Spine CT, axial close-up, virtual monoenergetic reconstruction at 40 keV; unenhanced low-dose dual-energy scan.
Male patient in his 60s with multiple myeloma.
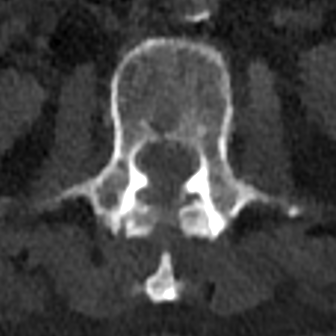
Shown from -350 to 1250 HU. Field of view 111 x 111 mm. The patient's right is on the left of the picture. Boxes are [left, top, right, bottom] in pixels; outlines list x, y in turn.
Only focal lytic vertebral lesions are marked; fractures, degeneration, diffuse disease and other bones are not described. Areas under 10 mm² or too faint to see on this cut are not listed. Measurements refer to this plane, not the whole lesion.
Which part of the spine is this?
Lumbar spine.
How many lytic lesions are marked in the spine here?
One focal osteolytic lesion.
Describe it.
Focal osteolytic lesion, 7 by 5 mm, at [100, 188, 116, 207].